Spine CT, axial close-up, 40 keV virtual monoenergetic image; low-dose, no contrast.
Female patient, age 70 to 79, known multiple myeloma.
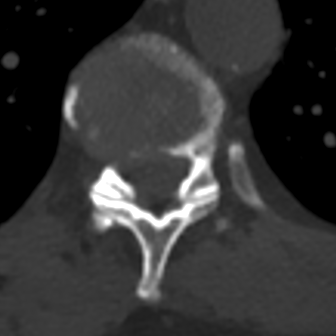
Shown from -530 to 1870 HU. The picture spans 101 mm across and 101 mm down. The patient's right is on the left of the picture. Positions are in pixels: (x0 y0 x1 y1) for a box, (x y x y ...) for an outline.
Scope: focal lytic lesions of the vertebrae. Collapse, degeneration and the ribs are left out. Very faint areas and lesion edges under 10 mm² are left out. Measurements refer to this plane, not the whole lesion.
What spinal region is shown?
Thoracic spine.
Levels in the slice: T10 and T11.
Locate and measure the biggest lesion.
No lytic lesion was outlined on this cut.